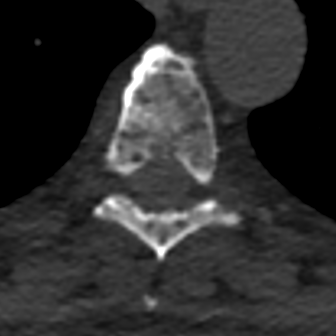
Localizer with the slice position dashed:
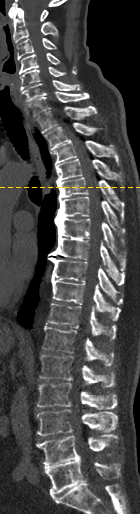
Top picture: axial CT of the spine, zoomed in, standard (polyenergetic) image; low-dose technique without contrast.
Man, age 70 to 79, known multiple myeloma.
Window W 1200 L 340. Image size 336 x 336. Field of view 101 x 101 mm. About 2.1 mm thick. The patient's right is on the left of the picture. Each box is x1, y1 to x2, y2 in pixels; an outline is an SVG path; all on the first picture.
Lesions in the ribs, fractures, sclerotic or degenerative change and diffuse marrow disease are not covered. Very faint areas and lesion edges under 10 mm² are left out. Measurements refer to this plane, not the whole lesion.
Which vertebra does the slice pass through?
The slice passes through T5.
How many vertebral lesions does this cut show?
Two focal lytic lesions.
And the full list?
Focal lytic lesion, 8 mm, seen as 2 separate areas, of which the first was measured, x1=151 y1=142 x2=176 y2=158 and x1=122 y1=129 x2=145 y2=138.
Focal lytic lesion, 7 mm, seen as 2 separate areas, of which the first was measured, x1=177 y1=92 x2=199 y2=109 and x1=185 y1=120 x2=204 y2=132.